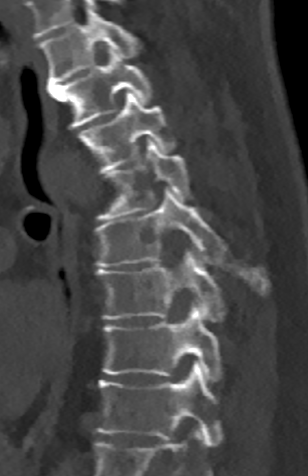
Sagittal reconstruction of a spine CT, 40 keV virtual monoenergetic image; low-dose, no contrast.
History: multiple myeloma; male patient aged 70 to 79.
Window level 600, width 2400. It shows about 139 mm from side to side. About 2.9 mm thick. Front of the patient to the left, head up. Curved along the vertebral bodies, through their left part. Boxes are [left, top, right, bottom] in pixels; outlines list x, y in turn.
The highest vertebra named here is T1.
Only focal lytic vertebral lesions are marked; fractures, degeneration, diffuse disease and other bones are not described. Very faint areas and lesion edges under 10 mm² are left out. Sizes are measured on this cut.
Vertebrae in view: T1 to T10.
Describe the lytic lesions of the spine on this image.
[{"label": "osteolytic lesion", "size": "5 mm", "location": "[63, 58, 71, 66]"},
{"label": "osteolytic lesion", "size": "14 mm", "location": "[93, 79, 110, 109]"},
{"label": "osteolytic lesion", "size": "13 mm", "location": "[134, 172, 151, 199]"},
{"label": "osteolytic lesion", "size": "8 mm", "location": "[140, 227, 154, 242]"},
{"label": "osteolytic lesion", "size": "20 mm", "location": "outline [135, 349, 139, 353, 139, 358, 156, 361, 153, 363, 138, 361, 136, 367, 114, 369, 115, 366, 112, 364, 114, 356, 122, 354, 125, 356, 125, 361, 132, 360, 134, 358]"},
{"label": "osteolytic lesion", "size": "partly visible", "location": "seen as 3 separate areas, [144, 450, 176, 475], [182, 440, 202, 475] and [114, 452, 134, 475]"}]